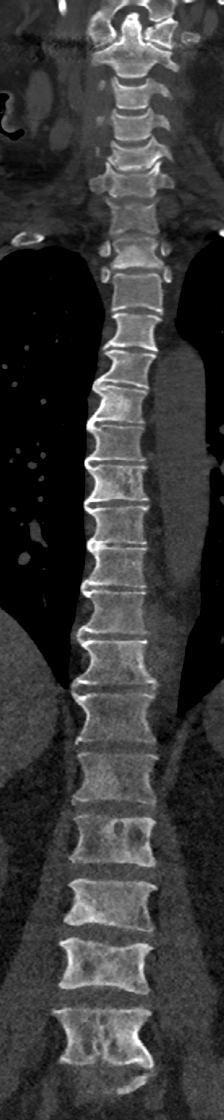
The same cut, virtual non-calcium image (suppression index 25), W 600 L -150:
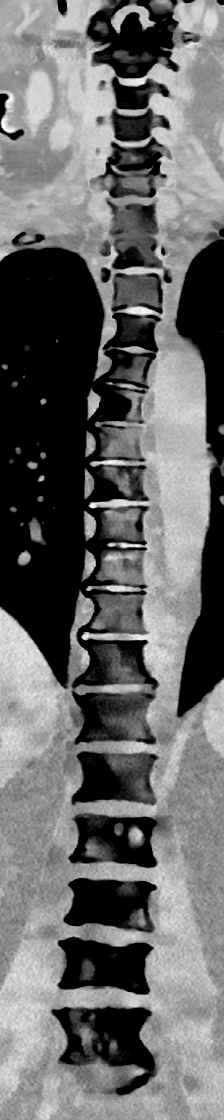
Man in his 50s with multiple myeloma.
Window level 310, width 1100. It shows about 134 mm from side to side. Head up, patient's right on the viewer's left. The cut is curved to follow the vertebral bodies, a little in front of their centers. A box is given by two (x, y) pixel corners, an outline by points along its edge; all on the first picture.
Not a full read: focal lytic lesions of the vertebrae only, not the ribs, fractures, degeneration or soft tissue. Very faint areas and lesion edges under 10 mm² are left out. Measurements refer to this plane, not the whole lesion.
Top picture: coronal reconstruction of a spine CT, standard (polyenergetic) image; low-dose, no contrast.
Vertebrae in view: C1 to L5.
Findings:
Focal osteolytic lesion, 18 by 9 mm, at (105, 553)-(134, 568).
Focal osteolytic lesion, 12 by 9 mm, at (85, 836)-(99, 855).
Focal osteolytic lesion, 9 by 6 mm, at (114, 821)-(123, 834).
Focal osteolytic lesion, 12 by 8 mm, at (129, 826)-(143, 845).
Focal osteolytic lesion, 11 by 5 mm, at (138, 908)-(145, 925).
Focal osteolytic lesion, 11 by 8 mm, at (82, 961)-(95, 978).
Focal osteolytic lesion, 17 by 8 mm, at (81, 1026)-(93, 1054).